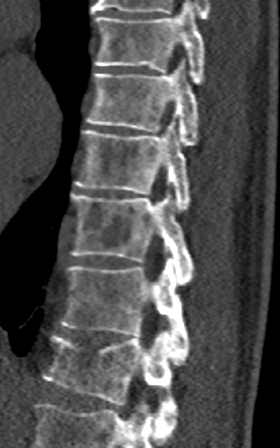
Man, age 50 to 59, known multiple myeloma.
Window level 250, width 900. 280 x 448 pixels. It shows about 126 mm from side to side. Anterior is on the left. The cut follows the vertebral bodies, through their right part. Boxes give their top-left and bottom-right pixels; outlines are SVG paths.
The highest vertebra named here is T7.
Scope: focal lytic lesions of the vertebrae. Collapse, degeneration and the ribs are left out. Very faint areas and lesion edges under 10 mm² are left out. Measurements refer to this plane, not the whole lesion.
Sagittal reconstruction of a spine CT, conventional reconstruction; non-contrast, dual-layer spectral CT.
Levels shown: T7 to L2.
Levels:
T7: x1=91 y1=0 x2=209 y2=19; T8: x1=94 y1=2 x2=203 y2=83; T9: x1=85 y1=63 x2=197 y2=146; T10: x1=75 y1=123 x2=189 y2=210; T11: x1=71 y1=193 x2=193 y2=284; T12: x1=61 y1=258 x2=189 y2=364; L1: x1=42 y1=332 x2=177 y2=444; L2: x1=32 y1=401 x2=152 y2=447
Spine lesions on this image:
- Partly shown focal osteolytic lesion, at x1=128 y1=0 x2=140 y2=5.
- 1.0 x 0.6 cm focal osteolytic lesion, at x1=112 y1=38 x2=125 y2=59.
- 0.9 x 0.6 cm focal osteolytic lesion, at x1=106 y1=78 x2=119 y2=97.
- 1.5 x 0.5 cm focal osteolytic lesion, at x1=100 y1=142 x2=111 y2=175.
- 1.6 x 1.2 cm focal osteolytic lesion, in 2 parts (size of the first), x1=102 y1=215 x2=129 y2=246 and x1=83 y1=202 x2=103 y2=229.
- 1.3 x 0.9 cm focal osteolytic lesion, at x1=73 y1=352 x2=97 y2=372.
- 1.3 x 0.9 cm focal osteolytic lesion, at x1=50 y1=423 x2=75 y2=446.